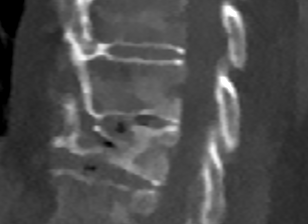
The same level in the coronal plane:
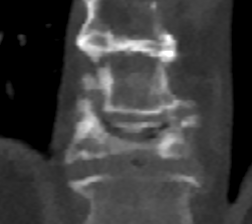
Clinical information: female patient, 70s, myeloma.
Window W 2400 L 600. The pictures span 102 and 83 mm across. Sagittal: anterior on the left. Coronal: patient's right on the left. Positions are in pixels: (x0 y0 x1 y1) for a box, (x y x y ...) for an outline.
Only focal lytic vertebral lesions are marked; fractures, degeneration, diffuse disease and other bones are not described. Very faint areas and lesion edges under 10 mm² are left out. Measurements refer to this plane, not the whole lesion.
Sagittal and coronal CT close-ups of one vertebra, monoenergetic 40 keV image; non-contrast, dual-layer spectral CT.
Region: thoracic spine.
The pictures are centered on T10. Neighbors in view: T9, T11 and T12.
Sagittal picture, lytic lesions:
| Label | Size on this cut | Position |
|---|---|---|
| focal osteolytic lesion | 14 x 6 mm | outline (94 60 125 64 128 67 128 79 125 80 118 72 113 72 108 78 102 78 99 72 89 67 90 62) |
| focal osteolytic lesion | 8 x 7 mm | outline (82 126 90 126 98 136 102 137 97 141 98 144 91 146 78 144 79 139 87 137 81 129) |
| focal osteolytic lesion | 11 x 4 mm | (103 126 133 141) |
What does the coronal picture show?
| Finding | Size | Location |
|---|---|---|
| focal osteolytic lesion | partly shown | outline (102 0 121 0 125 6 129 5 151 16 146 33 129 35 123 30 112 28 104 23 99 16) |
| focal osteolytic lesion | 14 x 5 mm | outline (136 55 151 58 153 60 152 70 143 68 124 71 114 68 114 63 121 61 123 57) |
| focal osteolytic lesion | 12 x 2 mm | (110 131 145 139) |
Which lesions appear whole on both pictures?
Sagittal (89 60 128 80) matches coronal (113 55 153 71); AP 13 mm, transverse 13 mm, craniocaudal 7 mm.
Sagittal (78 126 102 146) matches coronal (110 131 145 139); AP 8 mm, transverse 12 mm, craniocaudal 7 mm.